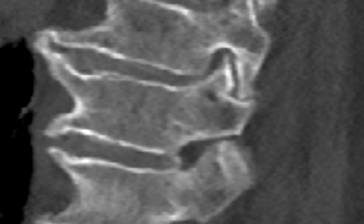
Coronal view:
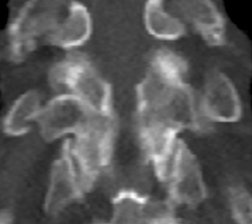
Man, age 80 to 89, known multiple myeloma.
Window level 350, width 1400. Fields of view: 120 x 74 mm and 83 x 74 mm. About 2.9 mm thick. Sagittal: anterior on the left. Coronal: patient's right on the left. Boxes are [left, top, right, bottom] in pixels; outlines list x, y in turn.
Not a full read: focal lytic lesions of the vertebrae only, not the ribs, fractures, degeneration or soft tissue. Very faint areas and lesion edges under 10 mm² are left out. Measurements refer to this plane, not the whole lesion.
Spine CT, one level in sagittal and coronal reformats, standard (polyenergetic) image; low-dose, no contrast.
The pictures show the thoracic spine.
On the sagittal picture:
0.8 x 0.6 cm focal osteolytic lesion, at [217, 104, 234, 128].
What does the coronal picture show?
Focal osteolytic lesion, 1.0 x 0.6 cm, at [51, 102, 79, 126]. Focal osteolytic lesion, 0.4 x 0.3 cm, at [176, 108, 186, 119].
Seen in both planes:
The lesion at [217, 104, 234, 128] (sagittal) is the one at [51, 102, 79, 126] (coronal): 6 mm front to back, 9 mm side to side, 8 mm tall.